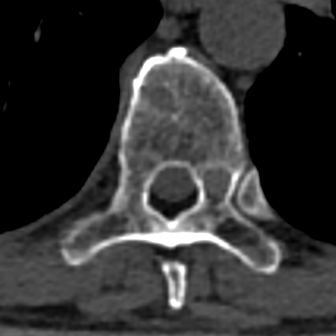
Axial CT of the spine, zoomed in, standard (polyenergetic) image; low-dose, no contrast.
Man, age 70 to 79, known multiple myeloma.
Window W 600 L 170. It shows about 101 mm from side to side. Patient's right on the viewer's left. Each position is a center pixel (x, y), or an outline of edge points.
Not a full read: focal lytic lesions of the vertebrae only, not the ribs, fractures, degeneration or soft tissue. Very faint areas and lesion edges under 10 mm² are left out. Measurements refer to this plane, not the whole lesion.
Region: thoracic spine.
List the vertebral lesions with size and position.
10 x 7 mm lytic lesion, outline (145, 86) (164, 86) (171, 94) (171, 105) (166, 110) (152, 105) (141, 93); attenuation near 50 HU. Lytic lesion, 10 x 6 mm, outline (214, 171) (220, 171) (224, 175) (224, 188) (215, 203) (210, 200) (206, 184) (207, 175); attenuation near 60 HU.
Summary: two lytic lesions.